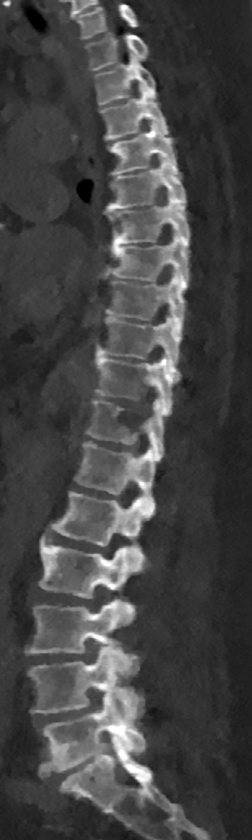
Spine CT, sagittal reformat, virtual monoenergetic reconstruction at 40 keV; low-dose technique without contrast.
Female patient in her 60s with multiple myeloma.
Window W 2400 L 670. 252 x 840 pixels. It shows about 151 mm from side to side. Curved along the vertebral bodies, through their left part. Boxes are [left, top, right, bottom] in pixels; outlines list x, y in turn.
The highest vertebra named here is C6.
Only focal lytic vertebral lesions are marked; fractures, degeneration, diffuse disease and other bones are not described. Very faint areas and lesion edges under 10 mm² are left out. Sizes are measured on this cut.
Levels shown: C6 to L5.
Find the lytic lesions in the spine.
- 11 mm osteolytic lesion, at [91, 47, 103, 61].
- 12 mm osteolytic lesion, at [140, 252, 155, 265].
- 8 mm osteolytic lesion, at [127, 368, 136, 380].
- 23 mm osteolytic lesion, at [117, 403, 151, 431].
- 9 mm osteolytic lesion, at [93, 472, 106, 483].
- 12 mm osteolytic lesion, at [75, 557, 91, 573].